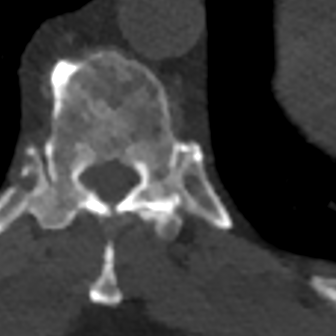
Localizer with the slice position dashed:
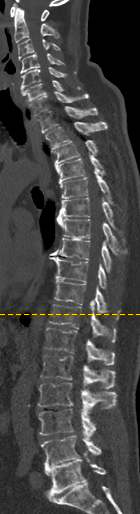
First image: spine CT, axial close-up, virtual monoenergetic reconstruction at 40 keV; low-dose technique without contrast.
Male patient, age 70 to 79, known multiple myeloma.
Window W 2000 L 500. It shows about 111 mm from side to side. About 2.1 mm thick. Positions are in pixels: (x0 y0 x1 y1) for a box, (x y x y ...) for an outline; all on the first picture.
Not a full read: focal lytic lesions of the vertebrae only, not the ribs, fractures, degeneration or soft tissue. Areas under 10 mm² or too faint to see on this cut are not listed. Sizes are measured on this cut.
Levels in the slice: T10 and T11.
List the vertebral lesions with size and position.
- 5 mm osteolytic lesion, in 3 parts (size of the first), (120 81 131 94), (134 76 144 88) and (146 85 157 97).